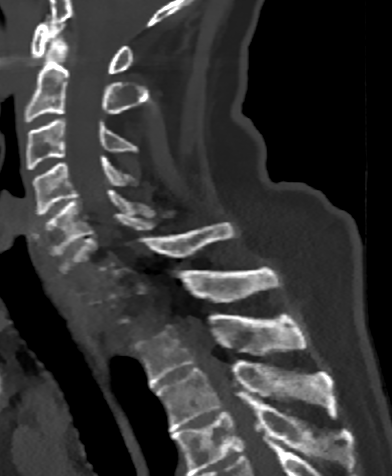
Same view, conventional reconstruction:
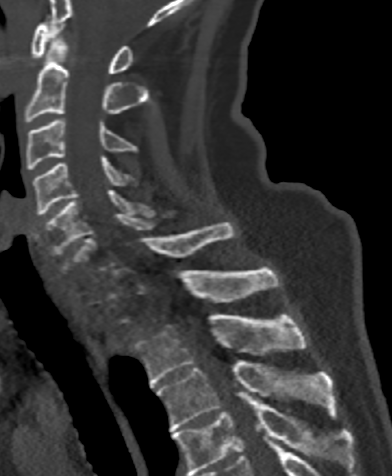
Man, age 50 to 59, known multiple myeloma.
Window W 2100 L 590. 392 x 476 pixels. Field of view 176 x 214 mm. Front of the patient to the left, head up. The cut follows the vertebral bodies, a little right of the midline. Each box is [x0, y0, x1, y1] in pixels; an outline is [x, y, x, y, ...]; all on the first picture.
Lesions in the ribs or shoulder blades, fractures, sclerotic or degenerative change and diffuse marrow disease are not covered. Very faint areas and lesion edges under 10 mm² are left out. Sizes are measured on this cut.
First image: sagittal CT reformat of the spine, virtual monoenergetic reconstruction at 40 keV; non-contrast, dual-layer spectral CT.
The image shows C1 to T5.
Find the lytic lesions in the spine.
Focal osteolytic lesion, 5 mm, at [52, 86, 60, 93]. 9 mm focal osteolytic lesion, at [119, 89, 136, 103]. 8 mm focal osteolytic lesion, at [35, 142, 49, 155]. Focal osteolytic lesion, 6 mm, at [57, 184, 69, 193]. 7 mm focal osteolytic lesion, at [51, 229, 64, 243]. 54 mm focal osteolytic lesion, outline [98, 247, 112, 249, 120, 262, 133, 272, 149, 275, 156, 288, 171, 295, 172, 310, 165, 318, 170, 321, 164, 329, 149, 339, 141, 336, 142, 328, 129, 329, 133, 341, 128, 348, 140, 358, 114, 350, 73, 309, 81, 297, 70, 288, 68, 269, 88, 261]. 13 mm focal osteolytic lesion, seen as 2 separate areas, of which the first was measured, [189, 436, 208, 464] and [211, 427, 227, 447]. Focal osteolytic lesion, partly visible, at [217, 467, 239, 475].
Total: eight focal osteolytic lesions.